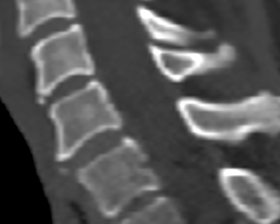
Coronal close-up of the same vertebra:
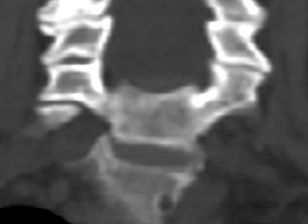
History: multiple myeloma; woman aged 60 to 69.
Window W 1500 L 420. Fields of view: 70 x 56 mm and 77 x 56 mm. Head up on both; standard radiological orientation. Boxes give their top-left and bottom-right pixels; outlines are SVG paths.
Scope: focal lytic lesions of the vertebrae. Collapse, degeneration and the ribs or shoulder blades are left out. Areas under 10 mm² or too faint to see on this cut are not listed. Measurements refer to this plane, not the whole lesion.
Two enlarged CT reformats of a vertebra, sagittal then coronal, standard (polyenergetic) image; unenhanced low-dose dual-energy scan.
Region: cervical and thoracic spine.
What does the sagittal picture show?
No focal lytic lesion is marked on this image.
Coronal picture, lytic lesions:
No lytic lesion was outlined on this cut.